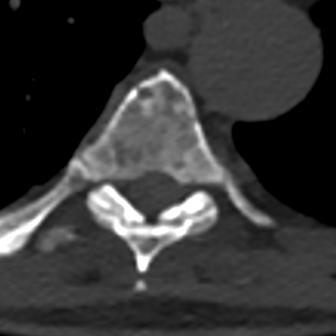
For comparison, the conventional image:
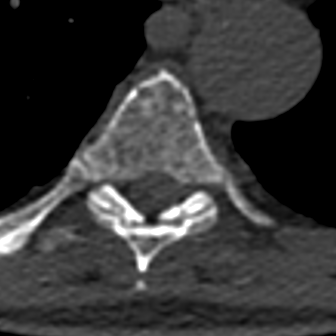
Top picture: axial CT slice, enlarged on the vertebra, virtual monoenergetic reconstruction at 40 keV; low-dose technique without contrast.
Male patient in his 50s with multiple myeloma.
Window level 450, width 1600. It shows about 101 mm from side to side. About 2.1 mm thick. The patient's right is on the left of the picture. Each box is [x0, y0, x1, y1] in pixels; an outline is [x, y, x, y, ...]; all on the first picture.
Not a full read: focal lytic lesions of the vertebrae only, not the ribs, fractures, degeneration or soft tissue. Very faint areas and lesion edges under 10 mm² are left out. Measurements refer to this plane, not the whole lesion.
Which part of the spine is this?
Region: thoracic spine.
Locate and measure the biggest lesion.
Osteolytic lesion, 8 by 4 mm, at [115, 141, 129, 166].
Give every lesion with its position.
Osteolytic lesion, 8 by 4 mm, at [115, 141, 129, 166].
Osteolytic lesion, 5 by 4 mm, at [164, 82, 177, 98].